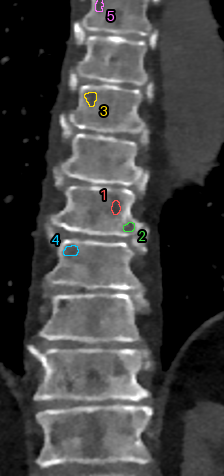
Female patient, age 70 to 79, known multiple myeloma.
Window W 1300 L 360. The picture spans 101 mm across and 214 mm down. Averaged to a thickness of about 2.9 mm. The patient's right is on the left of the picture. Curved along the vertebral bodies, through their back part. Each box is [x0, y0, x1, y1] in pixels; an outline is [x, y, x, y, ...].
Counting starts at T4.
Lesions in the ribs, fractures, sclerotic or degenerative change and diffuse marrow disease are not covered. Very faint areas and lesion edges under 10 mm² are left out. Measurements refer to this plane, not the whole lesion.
Spine CT, coronal reformat, 40 keV virtual monoenergetic image; non-contrast, dual-layer spectral CT.
Vertebrae in view: T4 to T12.
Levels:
T4: [83, 0, 151, 34]
T5: [77, 36, 146, 83]
T6: [70, 85, 142, 132]
T7: [64, 133, 139, 183]
T8: [53, 187, 138, 234]
T9: [47, 241, 138, 288]
T10: [40, 295, 138, 341]
T11: [29, 346, 146, 400]
T12: [36, 406, 151, 465]
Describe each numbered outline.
1. Focal osteolytic lesion, 6 x 3 mm, at [112, 201, 119, 213].
2. 5 x 3 mm focal osteolytic lesion, at [124, 223, 133, 230].
3. Focal osteolytic lesion, 6 x 5 mm, at [85, 93, 95, 105].
4. Focal osteolytic lesion, 6 x 4 mm, at [64, 246, 77, 254].
5. Partly shown focal osteolytic lesion, at [96, 0, 102, 10].